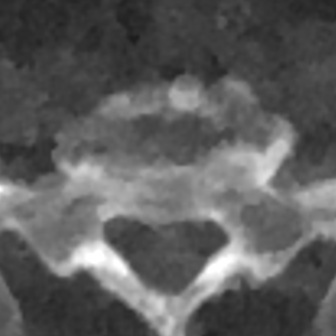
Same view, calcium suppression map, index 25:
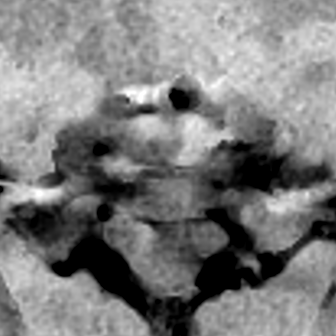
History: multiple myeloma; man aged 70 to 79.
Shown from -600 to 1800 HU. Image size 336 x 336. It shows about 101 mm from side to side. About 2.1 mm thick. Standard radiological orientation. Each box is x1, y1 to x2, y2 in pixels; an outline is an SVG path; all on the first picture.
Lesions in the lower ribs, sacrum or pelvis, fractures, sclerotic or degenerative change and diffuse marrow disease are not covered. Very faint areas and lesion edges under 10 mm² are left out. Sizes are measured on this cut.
First image: axial CT slice, enlarged on the vertebra, virtual monoenergetic reconstruction at 40 keV; unenhanced low-dose dual-energy scan.
The slice lies in the lumbar spine.
This is L5.
The vertebra's cross-section is at x1=107 y1=78 x2=249 y2=116.
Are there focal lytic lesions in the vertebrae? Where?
No lytic lesion is recorded on this cut.